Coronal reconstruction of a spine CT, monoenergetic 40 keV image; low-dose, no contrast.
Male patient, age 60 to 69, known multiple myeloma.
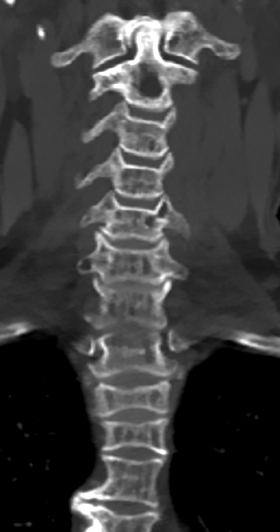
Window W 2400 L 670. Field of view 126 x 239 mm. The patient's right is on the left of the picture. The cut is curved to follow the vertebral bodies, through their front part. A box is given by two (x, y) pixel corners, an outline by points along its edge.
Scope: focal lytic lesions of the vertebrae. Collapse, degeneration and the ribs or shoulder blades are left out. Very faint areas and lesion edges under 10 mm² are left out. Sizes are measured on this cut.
Levels shown: C1 to T5.
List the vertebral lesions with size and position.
| Label | Size on this cut | Position |
|---|---|---|
| lytic lesion | 16 by 11 mm | outline (142, 65) (145, 65) (148, 70) (157, 73) (157, 78) (162, 84) (162, 89) (158, 96) (142, 95) (139, 91) (137, 85) (141, 76) |
| lytic lesion | 13 by 6 mm | (145, 203)-(166, 227) |
| lytic lesion | 7 by 4 mm | (143, 258)-(151, 273) |
| lytic lesion | 6 by 4 mm | (108, 303)-(116, 315) |
| lytic lesion | 11 by 5 mm | (141, 339)-(153, 362) |
| lytic lesion | 6 by 3 mm | (106, 392)-(112, 404) |
| lytic lesion | 6 by 4 mm | (150, 391)-(159, 401) |
| lytic lesion | 9 by 7 mm | seen as 2 separate areas, of which the first was measured, (115, 427)-(133, 441) and (151, 429)-(157, 446) |
| lytic lesion | 6 by 4 mm | (131, 481)-(142, 492) |
| lytic lesion | partly visible | (117, 522)-(129, 531) |